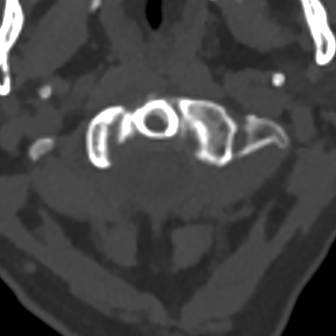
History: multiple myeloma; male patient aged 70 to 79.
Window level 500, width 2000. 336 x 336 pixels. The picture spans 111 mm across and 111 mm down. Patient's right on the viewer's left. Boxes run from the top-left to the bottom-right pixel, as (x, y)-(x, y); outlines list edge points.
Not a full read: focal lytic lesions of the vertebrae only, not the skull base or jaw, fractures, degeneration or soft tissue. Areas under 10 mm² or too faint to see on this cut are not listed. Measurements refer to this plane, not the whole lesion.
Transverse CT image centered on the spine, virtual monoenergetic reconstruction at 40 keV; non-contrast, dual-layer spectral CT.
The slice cuts parts of C1 and C2.
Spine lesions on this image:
[{"label": "lytic lesion", "size": "7 x 5 mm", "location": "(145, 115)-(165, 129)"}]